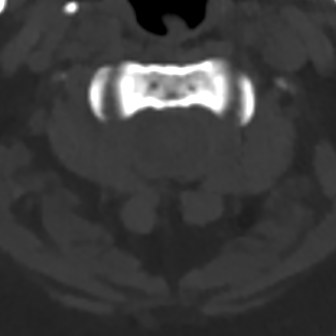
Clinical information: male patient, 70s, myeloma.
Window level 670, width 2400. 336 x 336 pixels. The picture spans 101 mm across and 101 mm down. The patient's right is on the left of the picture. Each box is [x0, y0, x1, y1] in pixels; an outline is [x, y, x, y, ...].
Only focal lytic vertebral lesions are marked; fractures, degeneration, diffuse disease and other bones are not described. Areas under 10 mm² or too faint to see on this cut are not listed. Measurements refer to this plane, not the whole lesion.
Spine CT, axial close-up, 40 keV virtual monoenergetic image; unenhanced low-dose dual-energy scan.
The slice cuts parts of C1 and C2.
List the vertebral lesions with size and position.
No lytic lesion is recorded on this cut.